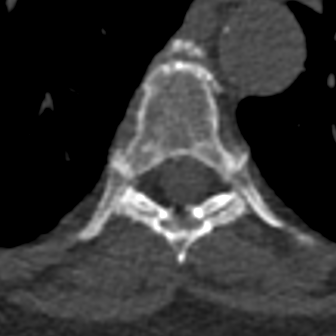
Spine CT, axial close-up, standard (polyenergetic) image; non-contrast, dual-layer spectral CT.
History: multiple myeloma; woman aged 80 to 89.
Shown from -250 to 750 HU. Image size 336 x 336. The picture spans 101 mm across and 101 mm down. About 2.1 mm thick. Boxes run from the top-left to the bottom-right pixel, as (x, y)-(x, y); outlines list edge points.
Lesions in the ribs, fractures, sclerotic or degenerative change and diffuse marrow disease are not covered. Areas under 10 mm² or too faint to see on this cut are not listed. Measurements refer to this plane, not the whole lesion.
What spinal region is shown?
Region: thoracic spine.
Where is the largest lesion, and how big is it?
No lytic lesion was outlined on this cut.